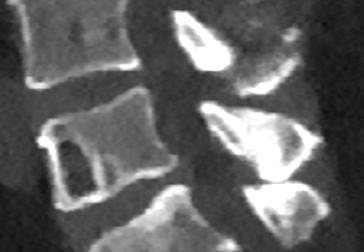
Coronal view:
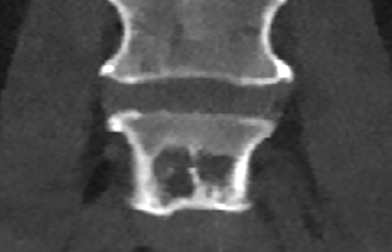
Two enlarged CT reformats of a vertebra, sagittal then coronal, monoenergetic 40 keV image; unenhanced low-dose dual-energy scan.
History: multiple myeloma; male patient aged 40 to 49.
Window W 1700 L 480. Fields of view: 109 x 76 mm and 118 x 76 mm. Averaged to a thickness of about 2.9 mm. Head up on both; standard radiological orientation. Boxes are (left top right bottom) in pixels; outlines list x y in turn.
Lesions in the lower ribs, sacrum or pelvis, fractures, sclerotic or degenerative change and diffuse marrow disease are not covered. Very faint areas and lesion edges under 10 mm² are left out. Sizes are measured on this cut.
Lumbar spine.
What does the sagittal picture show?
[{"label": "focal osteolytic lesion", "size": "1.7 x 0.9 cm", "location": "(59 141 95 195)"}]
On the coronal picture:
[{"label": "focal osteolytic lesion", "size": "2.4 x 1.5 cm", "location": "(154 148 233 198)"}]
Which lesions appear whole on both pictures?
Sagittal (59 141 95 195) matches coronal (154 148 233 198); AP 11 mm, transverse 24 mm, craniocaudal 16 mm.